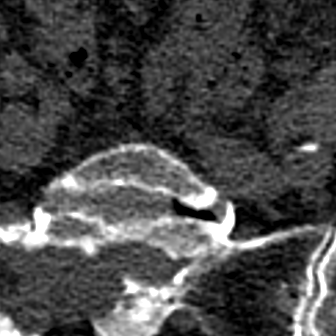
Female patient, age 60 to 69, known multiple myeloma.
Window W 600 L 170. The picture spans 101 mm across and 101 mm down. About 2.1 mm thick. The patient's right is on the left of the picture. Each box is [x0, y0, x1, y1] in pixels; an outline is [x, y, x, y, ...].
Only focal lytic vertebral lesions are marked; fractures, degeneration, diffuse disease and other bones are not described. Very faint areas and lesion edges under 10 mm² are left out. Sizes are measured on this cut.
Spine CT, axial close-up, conventional image; non-contrast, dual-layer spectral CT.
Region: lumbar spine.
The vertebra's cross-section is at [58, 144, 215, 206].
Lesions:
No lytic lesion is recorded on this cut.